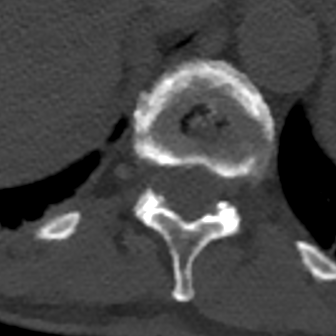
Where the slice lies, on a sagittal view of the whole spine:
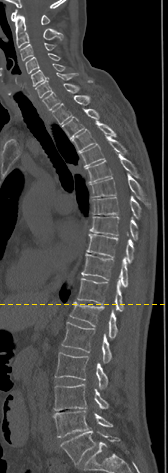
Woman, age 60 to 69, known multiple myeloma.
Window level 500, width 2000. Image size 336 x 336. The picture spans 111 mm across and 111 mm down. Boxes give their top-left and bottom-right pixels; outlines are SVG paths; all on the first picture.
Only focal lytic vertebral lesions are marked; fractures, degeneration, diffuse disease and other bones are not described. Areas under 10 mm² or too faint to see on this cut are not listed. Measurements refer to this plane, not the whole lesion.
Top picture: spine CT, axial close-up, monoenergetic 40 keV image; low-dose technique without contrast.
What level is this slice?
Levels in the slice: T11 and T12.
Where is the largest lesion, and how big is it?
No lytic lesion was outlined on this cut.